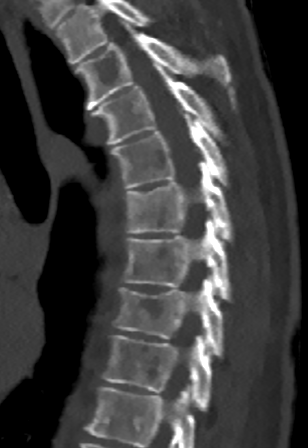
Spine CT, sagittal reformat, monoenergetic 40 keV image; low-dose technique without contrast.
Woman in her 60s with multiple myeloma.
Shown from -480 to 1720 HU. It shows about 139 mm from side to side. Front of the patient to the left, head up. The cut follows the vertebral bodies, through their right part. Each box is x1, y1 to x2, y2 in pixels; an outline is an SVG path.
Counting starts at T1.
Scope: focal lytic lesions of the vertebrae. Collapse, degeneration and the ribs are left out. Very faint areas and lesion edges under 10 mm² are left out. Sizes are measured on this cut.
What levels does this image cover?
The image shows T1 to T10.
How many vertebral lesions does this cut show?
Five lytic lesions.
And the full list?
- 1.4 x 1.0 cm lytic lesion, at x1=94 y1=52 x2=117 y2=82.
- 0.6 x 0.4 cm lytic lesion, at x1=156 y1=151 x2=165 y2=163.
- 0.6 x 0.4 cm lytic lesion, at x1=133 y1=263 x2=141 y2=274.
- 1.2 x 0.8 cm lytic lesion, at x1=140 y1=298 x2=162 y2=318.
- 0.5 x 0.4 cm lytic lesion, at x1=148 y1=369 x2=156 y2=379.